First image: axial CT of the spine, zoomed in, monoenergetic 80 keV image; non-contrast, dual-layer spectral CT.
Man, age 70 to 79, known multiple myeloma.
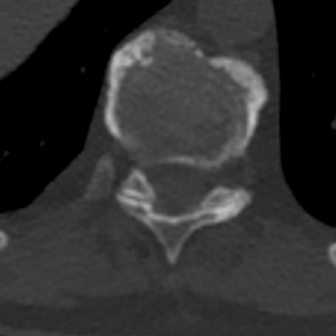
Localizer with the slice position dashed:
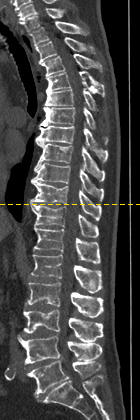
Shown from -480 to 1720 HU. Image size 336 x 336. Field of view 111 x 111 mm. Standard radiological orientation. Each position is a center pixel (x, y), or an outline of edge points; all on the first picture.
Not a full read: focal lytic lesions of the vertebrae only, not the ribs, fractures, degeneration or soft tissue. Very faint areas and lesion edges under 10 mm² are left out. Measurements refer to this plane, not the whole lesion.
The slice cuts parts of T10 and T11.
Lesions:
No lytic lesion is recorded on this cut.